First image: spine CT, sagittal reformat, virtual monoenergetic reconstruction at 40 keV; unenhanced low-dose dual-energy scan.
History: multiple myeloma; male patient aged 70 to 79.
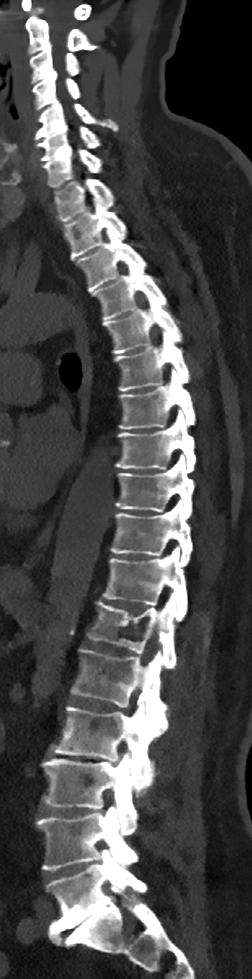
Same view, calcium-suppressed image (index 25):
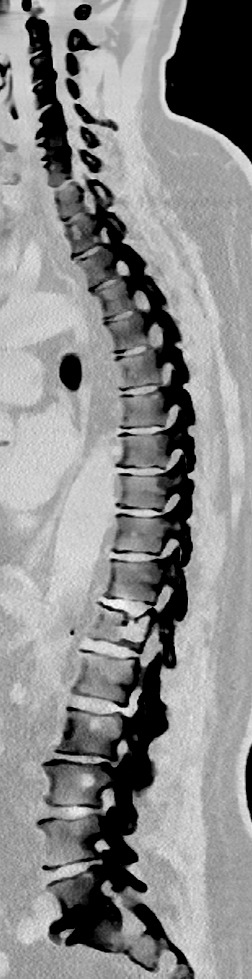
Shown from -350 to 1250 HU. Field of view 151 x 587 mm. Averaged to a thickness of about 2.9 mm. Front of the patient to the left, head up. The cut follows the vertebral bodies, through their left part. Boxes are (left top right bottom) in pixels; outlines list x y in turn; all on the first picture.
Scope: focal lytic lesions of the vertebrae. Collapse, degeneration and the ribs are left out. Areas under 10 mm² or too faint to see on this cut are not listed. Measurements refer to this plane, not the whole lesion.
Vertebrae in view: C1 to L5.
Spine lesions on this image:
Lytic lesion, 8 x 5 mm, at (72 227 80 239). Lytic lesion, 22 x 13 mm, at (118 617 149 640). 6 x 4 mm lytic lesion, at (90 721 99 728). Lytic lesion, 8 x 6 mm, at (82 774 92 786).
Total: four lytic lesions. Largest: 22 x 13 mm.